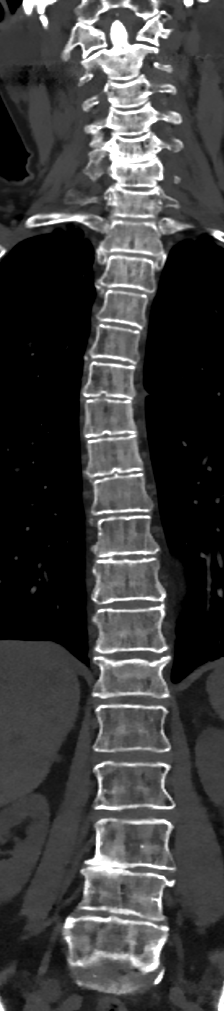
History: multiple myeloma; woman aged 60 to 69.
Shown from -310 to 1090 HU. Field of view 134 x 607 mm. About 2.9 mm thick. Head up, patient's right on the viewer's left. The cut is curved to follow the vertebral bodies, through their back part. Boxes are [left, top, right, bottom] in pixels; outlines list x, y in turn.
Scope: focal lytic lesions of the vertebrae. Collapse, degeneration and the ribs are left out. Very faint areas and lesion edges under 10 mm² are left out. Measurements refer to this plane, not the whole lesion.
Coronal CT reformat of the spine, 40 keV virtual monoenergetic image; unenhanced low-dose dual-energy scan.
The image shows C1 to L5.
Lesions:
| Finding | Size | Location |
|---|---|---|
| focal lytic lesion | 5 mm | [139, 83, 144, 90] |
| focal lytic lesion | 8 mm | [103, 270, 113, 281] |
| focal lytic lesion | 15 mm | [94, 330, 106, 352] |
| focal lytic lesion | 10 mm | in 2 parts (size of the first), [91, 374, 100, 389] and [93, 366, 101, 372] |
| focal lytic lesion | 12 mm | [103, 407, 111, 426] |
| focal lytic lesion | 6 mm | [109, 501, 116, 508] |
| focal lytic lesion | 13 mm | [101, 522, 115, 541] |
| focal lytic lesion | 9 mm | [135, 520, 145, 532] |
| focal lytic lesion | 20 mm | [143, 566, 159, 597] |
| focal lytic lesion | 11 mm | [103, 716, 114, 732] |
| focal lytic lesion | 9 mm | [154, 719, 160, 733] |
| focal lytic lesion | 16 mm | [101, 770, 120, 790] |
| focal lytic lesion | 5 mm | [104, 794, 111, 800] |
| focal lytic lesion | 6 mm | [108, 830, 115, 839] |
| focal lytic lesion | 24 mm | [124, 824, 141, 862] |
| focal lytic lesion | 8 mm | [151, 852, 162, 862] |
| focal lytic lesion | 13 mm | in 4 parts (size of the first), [113, 882, 134, 902], [91, 878, 103, 887], [90, 900, 99, 905] and [135, 879, 142, 884] |
| focal lytic lesion | 9 mm | [90, 933, 96, 946] |
| focal lytic lesion | 18 mm | [135, 926, 147, 954] |